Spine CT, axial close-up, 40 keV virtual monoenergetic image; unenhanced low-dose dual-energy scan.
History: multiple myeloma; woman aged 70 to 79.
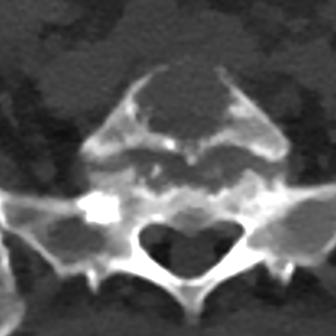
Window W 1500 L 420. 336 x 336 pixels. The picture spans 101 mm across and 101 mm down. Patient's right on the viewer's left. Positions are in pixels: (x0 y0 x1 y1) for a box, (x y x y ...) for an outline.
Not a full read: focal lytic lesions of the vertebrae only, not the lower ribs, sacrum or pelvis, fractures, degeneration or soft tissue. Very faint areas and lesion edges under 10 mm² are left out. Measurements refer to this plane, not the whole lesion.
Lumbar spine.
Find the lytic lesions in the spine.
Focal osteolytic lesion, 27 x 22 mm, outline (175 65 191 70 208 68 228 91 222 121 199 138 155 131 150 122 152 109 143 108 139 101 139 92 152 81 152 76).
Summary: one focal osteolytic lesion.